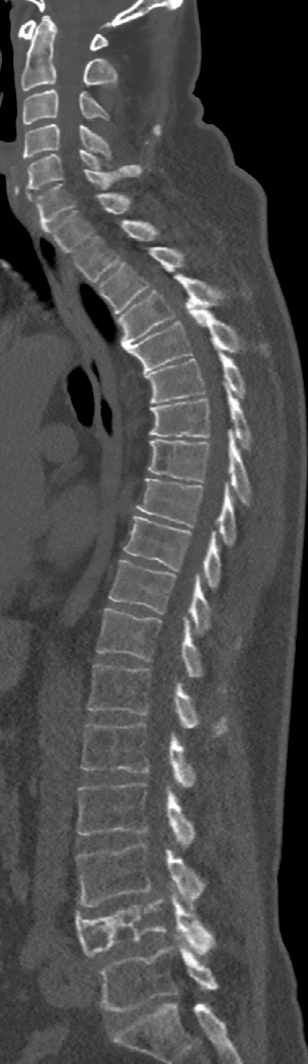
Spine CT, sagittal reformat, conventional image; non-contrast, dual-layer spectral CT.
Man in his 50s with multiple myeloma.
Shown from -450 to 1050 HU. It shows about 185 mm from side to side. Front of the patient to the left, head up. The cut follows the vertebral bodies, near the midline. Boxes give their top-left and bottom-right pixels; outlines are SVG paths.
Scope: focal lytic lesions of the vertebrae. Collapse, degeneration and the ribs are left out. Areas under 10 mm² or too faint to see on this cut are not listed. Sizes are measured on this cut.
Vertebrae in view: C1 to L5.
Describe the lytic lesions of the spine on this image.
[{"label": "lytic lesion", "size": "0.8 x 0.3 cm", "location": "x1=30 y1=56 x2=35 y2=69"},
{"label": "lytic lesion", "size": "0.5 x 0.3 cm", "location": "x1=94 y1=265 x2=102 y2=270"},
{"label": "lytic lesion", "size": "1.0 x 0.6 cm", "location": "x1=154 y1=299 x2=167 y2=314"},
{"label": "lytic lesion", "size": "1.7 x 0.7 cm", "location": "x1=157 y1=445 x2=170 y2=470"},
{"label": "lytic lesion", "size": "0.7 x 0.5 cm", "location": "x1=155 y1=548 x2=164 y2=556"},
{"label": "lytic lesion", "size": "1.2 x 1.0 cm", "location": "x1=95 y1=730 x2=112 y2=749"},
{"label": "lytic lesion", "size": "1.2 x 0.8 cm", "location": "x1=89 y1=934 x2=105 y2=948"},
{"label": "lytic lesion", "size": "1.6 x 0.8 cm", "location": "x1=137 y1=913 x2=161 y2=928"},
{"label": "lytic lesion", "size": "1.0 x 0.7 cm", "location": "seen as 2 separate areas, of which the first was measured, x1=157 y1=959 x2=168 y2=972 and x1=157 y1=977 x2=167 y2=987"}]